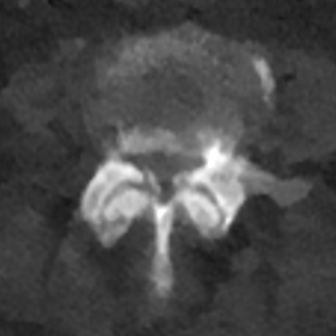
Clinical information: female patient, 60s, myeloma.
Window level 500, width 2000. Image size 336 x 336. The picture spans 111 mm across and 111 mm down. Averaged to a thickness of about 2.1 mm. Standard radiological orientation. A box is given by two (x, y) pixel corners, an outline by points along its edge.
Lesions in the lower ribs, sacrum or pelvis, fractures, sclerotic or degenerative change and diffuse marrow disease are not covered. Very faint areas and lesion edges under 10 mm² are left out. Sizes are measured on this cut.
Axial CT slice, enlarged on the vertebra, monoenergetic 40 keV image; low-dose technique without contrast.
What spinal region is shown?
The slice lies in the lumbar spine.
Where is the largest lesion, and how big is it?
No lytic lesion is recorded on this cut.